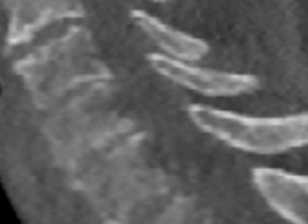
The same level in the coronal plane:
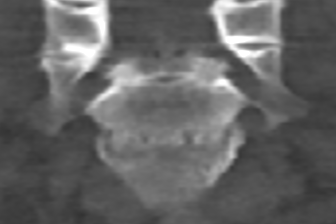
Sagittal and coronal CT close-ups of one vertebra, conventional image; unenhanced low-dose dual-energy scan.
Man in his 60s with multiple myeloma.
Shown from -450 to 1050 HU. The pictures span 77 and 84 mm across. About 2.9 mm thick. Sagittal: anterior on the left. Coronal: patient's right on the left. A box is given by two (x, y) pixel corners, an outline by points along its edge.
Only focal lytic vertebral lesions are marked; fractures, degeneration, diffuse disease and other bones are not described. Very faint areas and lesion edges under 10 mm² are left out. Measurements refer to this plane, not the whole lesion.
Cervical and thoracic spine.
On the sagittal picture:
- 0.9 x 0.4 cm focal osteolytic lesion, at (87, 99)-(121, 116).
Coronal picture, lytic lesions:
1.3 x 0.4 cm focal osteolytic lesion, at (139, 96)-(189, 114).
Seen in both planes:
Sagittal (87, 99)-(121, 116) matches coronal (139, 96)-(189, 114); AP 9 mm, transverse 13 mm, craniocaudal 5 mm.